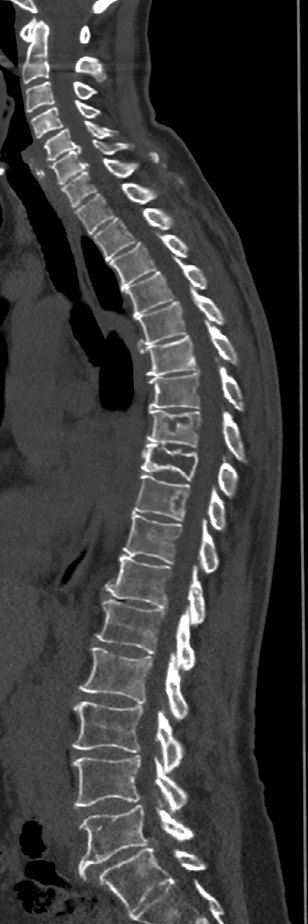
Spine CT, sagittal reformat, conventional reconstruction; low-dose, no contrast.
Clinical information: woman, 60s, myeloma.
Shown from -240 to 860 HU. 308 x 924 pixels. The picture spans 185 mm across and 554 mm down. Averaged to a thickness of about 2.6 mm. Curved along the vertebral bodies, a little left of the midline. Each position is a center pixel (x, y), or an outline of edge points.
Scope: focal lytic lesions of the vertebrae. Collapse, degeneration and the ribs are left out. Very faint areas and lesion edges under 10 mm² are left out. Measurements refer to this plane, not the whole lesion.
Vertebrae in view: C1 to L5.
Spine lesions on this image:
[{"label": "focal osteolytic lesion", "size": "15 x 8 mm", "location": "center (175, 424)", "density": "attenuation near 60 HU"},
{"label": "focal osteolytic lesion", "size": "26 x 11 mm", "location": "outline (156, 448) (158, 451) (164, 452) (171, 457) (192, 457) (192, 465) (189, 470) (189, 474) (172, 463) (161, 464) (155, 462) (152, 457)", "density": "attenuation near 30 HU"},
{"label": "focal osteolytic lesion", "size": "10 x 5 mm", "location": "center (178, 502)"},
{"label": "focal osteolytic lesion", "size": "9 x 5 mm", "location": "center (87, 714)"},
{"label": "focal osteolytic lesion", "size": "5 x 4 mm", "location": "center (97, 845)"}]